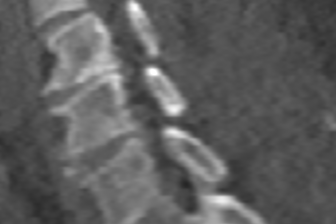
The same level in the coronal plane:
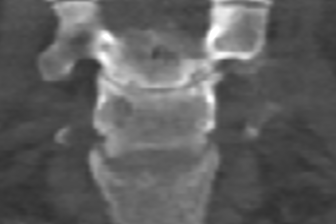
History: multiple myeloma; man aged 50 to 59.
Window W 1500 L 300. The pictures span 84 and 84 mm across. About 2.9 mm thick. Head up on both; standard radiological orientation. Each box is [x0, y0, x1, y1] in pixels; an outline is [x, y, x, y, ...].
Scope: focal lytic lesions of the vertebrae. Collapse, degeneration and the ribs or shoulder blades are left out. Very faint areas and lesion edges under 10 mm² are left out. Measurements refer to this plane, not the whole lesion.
Spine CT, one level in sagittal and coronal reformats, conventional reconstruction; unenhanced low-dose dual-energy scan.
Region: cervical and thoracic spine.
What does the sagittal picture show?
| Finding | Size | Location |
|---|---|---|
| focal lytic lesion | 0.8 x 0.6 cm | outline [100, 88, 110, 93, 112, 113, 101, 113, 84, 105, 86, 98] |
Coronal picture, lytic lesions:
| Finding | Size | Location |
|---|---|---|
| focal lytic lesion | 0.6 x 0.5 cm | outline [119, 100, 128, 103, 132, 112, 122, 125, 115, 125, 113, 105] |
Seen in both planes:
The lesion at [84, 88, 113, 113] (sagittal) is the one at [113, 100, 132, 125] (coronal): 7 mm front to back, 5 mm side to side, 6 mm tall.